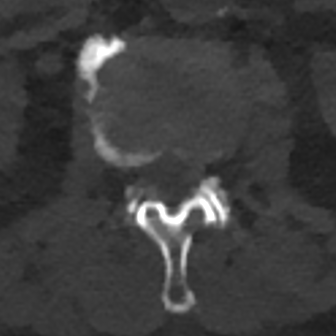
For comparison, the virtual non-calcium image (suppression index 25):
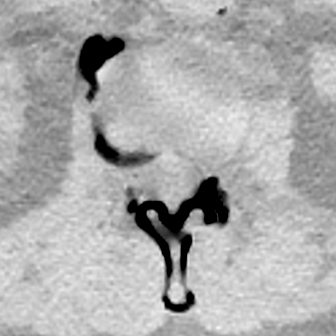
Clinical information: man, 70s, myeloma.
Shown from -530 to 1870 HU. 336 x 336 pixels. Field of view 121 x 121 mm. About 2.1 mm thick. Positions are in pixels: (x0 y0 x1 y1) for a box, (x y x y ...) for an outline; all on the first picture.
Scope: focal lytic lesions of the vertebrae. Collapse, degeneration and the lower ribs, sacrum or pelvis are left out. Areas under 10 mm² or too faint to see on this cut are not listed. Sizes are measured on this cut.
Top picture: axial CT of the spine, zoomed in, virtual monoenergetic reconstruction at 40 keV; low-dose, no contrast.
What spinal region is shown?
Region: lumbar spine.
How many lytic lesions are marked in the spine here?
One osteolytic lesion.
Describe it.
- Osteolytic lesion, 0.7 x 0.5 cm, at (170 283 183 301).